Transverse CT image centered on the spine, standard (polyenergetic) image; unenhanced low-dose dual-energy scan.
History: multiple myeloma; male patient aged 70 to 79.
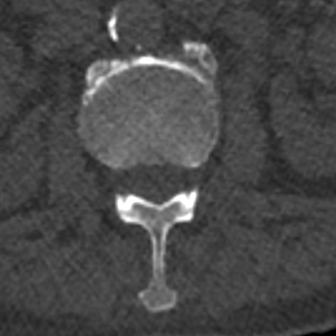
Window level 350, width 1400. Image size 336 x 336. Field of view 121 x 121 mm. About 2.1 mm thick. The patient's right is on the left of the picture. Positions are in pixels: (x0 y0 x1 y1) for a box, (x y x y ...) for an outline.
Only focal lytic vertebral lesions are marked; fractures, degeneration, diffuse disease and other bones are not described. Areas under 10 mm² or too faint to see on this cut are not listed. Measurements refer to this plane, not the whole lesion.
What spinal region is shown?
The slice lies in the lumbar spine.
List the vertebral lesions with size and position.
No lytic lesion was outlined on this cut.